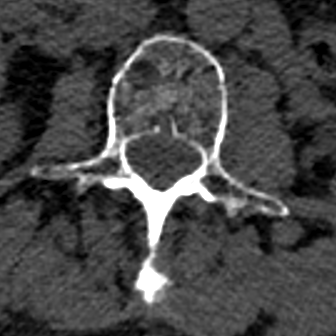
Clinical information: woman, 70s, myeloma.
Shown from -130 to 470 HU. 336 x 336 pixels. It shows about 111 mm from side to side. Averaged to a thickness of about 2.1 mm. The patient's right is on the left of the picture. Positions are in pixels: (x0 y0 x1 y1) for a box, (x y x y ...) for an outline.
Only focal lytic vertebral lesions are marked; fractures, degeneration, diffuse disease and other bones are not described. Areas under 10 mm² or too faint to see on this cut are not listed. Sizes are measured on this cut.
Spine CT, axial close-up, conventional image; non-contrast, dual-layer spectral CT.
The slice lies in the lumbar spine.
The slice cuts parts of L1 and L2.
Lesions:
| Finding | Size | Location |
|---|---|---|
| lytic lesion | 0.6 x 0.4 cm | (115 103 130 114) |
| lytic lesion | 1.1 x 1.0 cm, attenuation near -10 HU | seen as 2 separate areas, of which the first was measured, outline (139 60 149 61 158 70 161 81 148 89 135 89 132 85 130 68) and (180 66 191 83) |